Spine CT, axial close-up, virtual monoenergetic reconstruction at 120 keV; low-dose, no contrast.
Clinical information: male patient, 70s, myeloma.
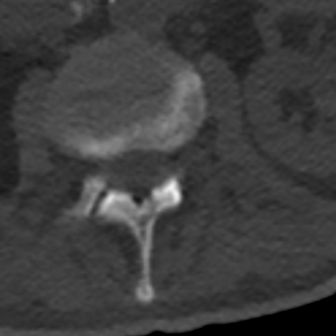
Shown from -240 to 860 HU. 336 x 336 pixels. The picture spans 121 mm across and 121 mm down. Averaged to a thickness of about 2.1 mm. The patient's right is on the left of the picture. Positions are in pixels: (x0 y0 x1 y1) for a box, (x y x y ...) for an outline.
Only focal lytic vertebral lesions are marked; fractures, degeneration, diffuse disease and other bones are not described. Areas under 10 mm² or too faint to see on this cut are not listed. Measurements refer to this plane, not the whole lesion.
Lumbar spine.
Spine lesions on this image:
No focal lytic lesion is marked on this image.